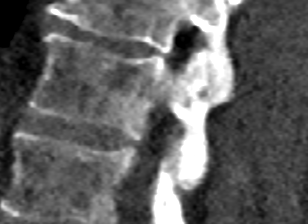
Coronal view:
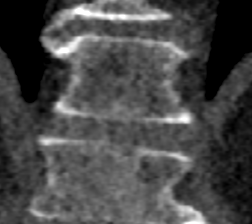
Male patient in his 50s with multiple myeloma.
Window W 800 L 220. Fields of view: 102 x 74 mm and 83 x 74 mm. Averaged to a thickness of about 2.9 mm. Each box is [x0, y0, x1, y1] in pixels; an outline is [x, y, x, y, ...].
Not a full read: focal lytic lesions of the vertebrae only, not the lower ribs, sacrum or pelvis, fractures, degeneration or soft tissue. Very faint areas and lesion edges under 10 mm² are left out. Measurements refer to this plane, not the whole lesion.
Spine CT, one level in sagittal and coronal reformats, conventional image; low-dose, no contrast.
Thoracic and lumbar spine.
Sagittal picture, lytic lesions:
21 x 14 mm lytic lesion, outline [68, 49, 72, 49, 77, 56, 74, 63, 77, 80, 88, 84, 92, 89, 92, 94, 86, 99, 86, 105, 82, 111, 78, 109, 76, 96, 61, 99, 58, 96, 49, 95, 46, 90, 46, 86, 54, 77, 54, 68, 66, 64]; attenuation near 30 HU.
10 x 6 mm lytic lesion, outline [118, 64, 133, 66, 136, 73, 130, 75, 123, 85, 111, 86]; attenuation near 20 HU.
5 x 4 mm lytic lesion, at [23, 188, 37, 201].
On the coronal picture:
- 20 x 10 mm lytic lesion, outline [105, 49, 127, 54, 124, 72, 117, 77, 111, 77, 106, 91, 99, 92, 88, 101, 84, 98, 86, 72, 98, 62, 98, 58]; attenuation near 10 HU.
- 9 x 6 mm lytic lesion, outline [144, 157, 158, 177, 154, 183, 145, 183, 138, 175, 140, 163].
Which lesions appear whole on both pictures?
Sagittal [46, 49, 92, 111] matches coronal [84, 49, 127, 101]; AP 15 mm, transverse 14 mm, craniocaudal 21 mm.